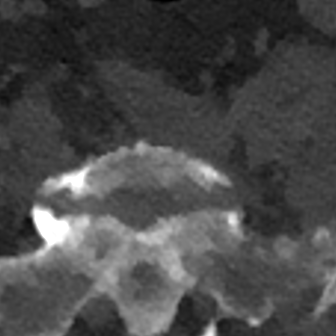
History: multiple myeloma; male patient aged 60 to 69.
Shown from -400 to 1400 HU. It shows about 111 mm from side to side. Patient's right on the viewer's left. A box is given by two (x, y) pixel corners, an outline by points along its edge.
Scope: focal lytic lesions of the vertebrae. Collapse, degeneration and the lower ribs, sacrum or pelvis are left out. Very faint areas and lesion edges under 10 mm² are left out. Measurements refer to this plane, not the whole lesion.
Axial CT slice, enlarged on the vertebra, 40 keV virtual monoenergetic image; non-contrast, dual-layer spectral CT.
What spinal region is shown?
The slice lies in the lumbar spine.
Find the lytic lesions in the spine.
No focal lytic lesion is marked on this image.